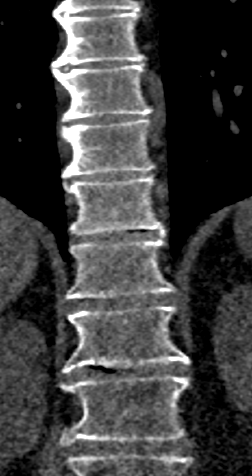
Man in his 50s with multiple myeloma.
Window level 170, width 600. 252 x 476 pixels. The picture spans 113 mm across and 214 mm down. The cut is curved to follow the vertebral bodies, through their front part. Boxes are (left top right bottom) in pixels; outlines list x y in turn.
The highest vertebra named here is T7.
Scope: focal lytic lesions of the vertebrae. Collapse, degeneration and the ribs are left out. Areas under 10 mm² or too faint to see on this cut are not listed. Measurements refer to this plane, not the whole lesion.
Coronal reconstruction of a spine CT, conventional reconstruction; non-contrast, dual-layer spectral CT.
The image shows T7 to L3.
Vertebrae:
T7: (56 0 137 12)
T8: (52 13 142 65)
T9: (54 66 150 119)
T10: (62 121 152 176)
T11: (69 178 163 234)
T12: (67 241 174 297)
L1: (62 307 189 372)
L2: (60 377 189 444)
L3: (68 455 191 475)
Spine lesions on this image:
No lytic lesion is recorded on this cut.